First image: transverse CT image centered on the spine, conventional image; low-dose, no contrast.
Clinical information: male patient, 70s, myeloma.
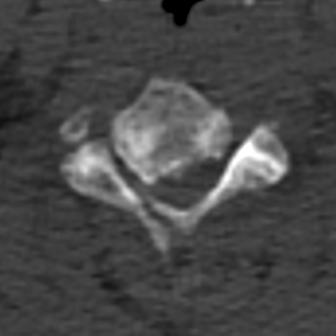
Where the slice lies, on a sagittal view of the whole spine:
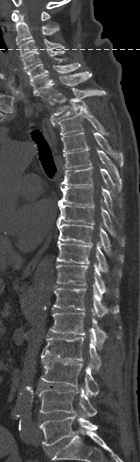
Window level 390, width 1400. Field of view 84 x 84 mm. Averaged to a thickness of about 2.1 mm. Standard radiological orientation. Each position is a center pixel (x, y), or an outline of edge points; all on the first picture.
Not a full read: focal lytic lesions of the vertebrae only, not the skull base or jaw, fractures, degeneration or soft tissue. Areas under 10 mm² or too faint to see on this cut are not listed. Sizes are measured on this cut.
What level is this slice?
Levels in the slice: C3 and C4.
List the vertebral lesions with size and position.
No lytic lesion was outlined on this cut.